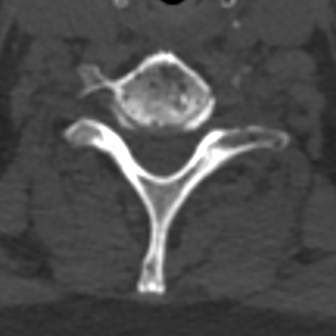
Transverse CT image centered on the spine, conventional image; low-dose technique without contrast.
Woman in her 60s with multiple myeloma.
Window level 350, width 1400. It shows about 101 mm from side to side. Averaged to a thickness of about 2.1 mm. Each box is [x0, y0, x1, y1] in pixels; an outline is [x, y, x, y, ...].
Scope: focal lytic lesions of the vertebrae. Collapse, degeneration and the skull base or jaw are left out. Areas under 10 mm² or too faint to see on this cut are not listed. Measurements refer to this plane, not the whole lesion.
The slice lies in the cervical spine.
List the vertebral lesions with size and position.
Osteolytic lesion, 10 x 5 mm, at [159, 67, 185, 88].
Total: one osteolytic lesion.